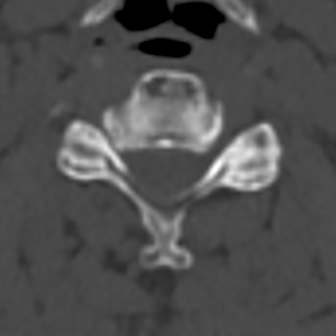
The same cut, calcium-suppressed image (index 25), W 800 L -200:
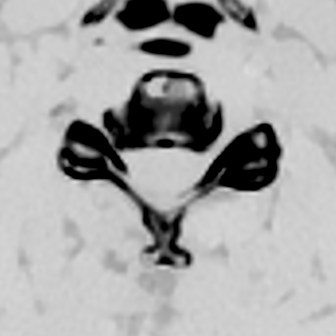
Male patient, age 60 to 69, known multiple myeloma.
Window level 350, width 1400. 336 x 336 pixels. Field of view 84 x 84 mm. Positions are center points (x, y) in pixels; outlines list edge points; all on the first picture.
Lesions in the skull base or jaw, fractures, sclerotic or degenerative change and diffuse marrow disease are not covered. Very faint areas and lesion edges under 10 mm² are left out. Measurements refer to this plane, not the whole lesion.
First image: transverse CT image centered on the spine, standard (polyenergetic) image; non-contrast, dual-layer spectral CT.
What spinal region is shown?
Cervical spine.
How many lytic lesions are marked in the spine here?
One focal osteolytic lesion.
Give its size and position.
- Focal osteolytic lesion, 5 mm, at center (156, 86).